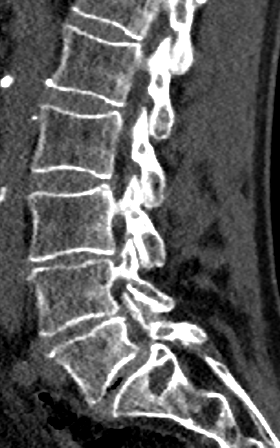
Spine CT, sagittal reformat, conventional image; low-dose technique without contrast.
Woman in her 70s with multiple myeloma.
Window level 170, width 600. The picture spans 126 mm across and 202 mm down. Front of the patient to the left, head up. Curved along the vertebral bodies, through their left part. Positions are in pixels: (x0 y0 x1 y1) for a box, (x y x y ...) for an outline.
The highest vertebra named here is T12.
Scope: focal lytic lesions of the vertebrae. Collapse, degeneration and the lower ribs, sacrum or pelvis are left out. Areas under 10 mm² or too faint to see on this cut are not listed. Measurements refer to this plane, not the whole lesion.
Vertebrae in view: T12 to L5.
Recorded lesions:
- Lytic lesion, 8 by 4 mm, at (72 35 82 52).
- Lytic lesion, 6 by 3 mm, at (55 124 61 136).
- Lytic lesion, 6 by 4 mm, at (81 127 92 138).